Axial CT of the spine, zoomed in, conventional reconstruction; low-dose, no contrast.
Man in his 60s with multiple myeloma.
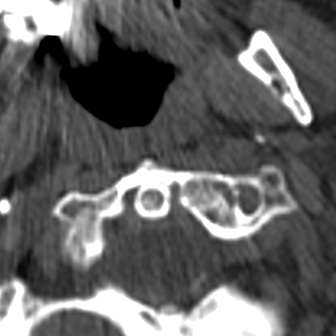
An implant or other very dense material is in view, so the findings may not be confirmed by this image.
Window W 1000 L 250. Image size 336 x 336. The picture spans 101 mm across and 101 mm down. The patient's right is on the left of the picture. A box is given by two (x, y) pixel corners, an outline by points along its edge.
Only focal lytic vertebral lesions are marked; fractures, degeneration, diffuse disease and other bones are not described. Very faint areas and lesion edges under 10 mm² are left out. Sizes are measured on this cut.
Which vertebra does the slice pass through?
Levels in the slice: C1 and C2.
Vertebra: (53, 162)-(296, 267).
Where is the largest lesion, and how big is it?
No lytic lesion was outlined on this cut.